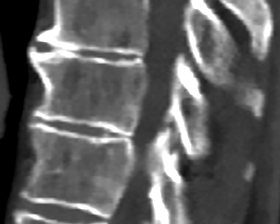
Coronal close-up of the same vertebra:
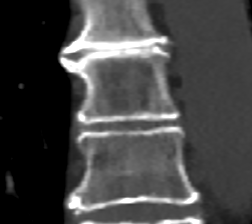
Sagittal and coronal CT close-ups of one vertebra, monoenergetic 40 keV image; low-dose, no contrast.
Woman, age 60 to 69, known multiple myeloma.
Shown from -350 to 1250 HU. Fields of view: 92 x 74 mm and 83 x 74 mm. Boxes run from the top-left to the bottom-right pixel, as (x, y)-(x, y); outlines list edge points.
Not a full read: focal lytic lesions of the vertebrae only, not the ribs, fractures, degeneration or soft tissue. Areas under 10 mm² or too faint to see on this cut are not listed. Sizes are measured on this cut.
Region: thoracic spine.
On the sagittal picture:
[{"label": "focal lytic lesion", "size": "8 x 6 mm", "location": "(72, 14)-(94, 36)"},
{"label": "focal lytic lesion", "size": "6 x 5 mm", "location": "(114, 31)-(129, 48)"},
{"label": "focal lytic lesion", "size": "8 x 6 mm", "location": "in 3 parts (size of the first), outline (103, 80) (108, 83) (113, 81) (121, 83) (121, 92) (111, 104) (107, 102), (62, 71)-(80, 97) and (89, 89)-(100, 104)"},
{"label": "focal lytic lesion", "size": "7 x 3 mm", "location": "(63, 147)-(71, 167)"}]
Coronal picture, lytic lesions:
[{"label": "focal lytic lesion", "size": "14 x 8 mm", "location": "in 2 parts (size of the first), outline (101, 76) (107, 80) (111, 77) (120, 78) (119, 83) (128, 91) (127, 109) (111, 108) (108, 96) (113, 84) (109, 83) (104, 88) and outline (142, 63) (151, 64) (152, 85) (146, 89) (146, 107) (137, 108) (141, 97) (137, 86) (143, 78) (143, 73) (139, 68)"},
{"label": "focal lytic lesion", "size": "9 x 7 mm", "location": "outline (101, 145) (105, 145) (107, 155) (114, 157) (118, 162) (115, 166) (108, 165) (100, 169) (93, 164) (93, 156)"}]
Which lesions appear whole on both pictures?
The lesion at (63, 147)-(71, 167) (sagittal) is the one at (92, 145)-(118, 169) (coronal): 3 mm front to back, 9 mm side to side, 8 mm tall.